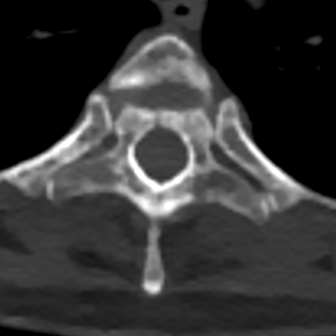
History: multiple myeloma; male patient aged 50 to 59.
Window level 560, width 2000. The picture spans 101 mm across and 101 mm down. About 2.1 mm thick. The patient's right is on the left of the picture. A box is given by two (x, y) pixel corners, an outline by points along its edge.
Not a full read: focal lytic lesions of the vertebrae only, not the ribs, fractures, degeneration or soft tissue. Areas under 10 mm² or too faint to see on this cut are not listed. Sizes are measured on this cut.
Spine CT, axial close-up, monoenergetic 40 keV image; low-dose technique without contrast.
Region: thoracic spine.
Levels in the slice: T4 and T5.
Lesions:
12 by 6 mm lytic lesion, outline (171, 44) (184, 53) (185, 58) (170, 55) (161, 65) (152, 68) (146, 65) (148, 54) (152, 50) (158, 47) (165, 49).
Summary: one lytic lesion.